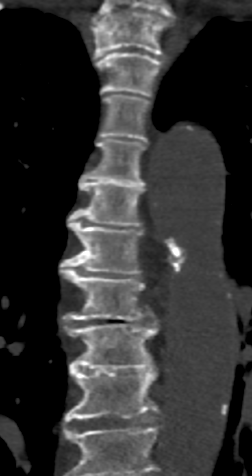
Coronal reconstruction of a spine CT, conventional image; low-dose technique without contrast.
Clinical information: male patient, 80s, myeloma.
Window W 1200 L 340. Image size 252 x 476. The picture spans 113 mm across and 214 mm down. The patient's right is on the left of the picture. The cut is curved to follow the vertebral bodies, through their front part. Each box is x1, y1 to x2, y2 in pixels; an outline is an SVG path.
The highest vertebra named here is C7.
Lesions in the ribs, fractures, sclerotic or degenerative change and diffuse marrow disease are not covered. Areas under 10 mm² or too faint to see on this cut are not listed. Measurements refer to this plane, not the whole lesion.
Levels shown: C7 to T10.
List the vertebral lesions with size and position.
0.6 x 0.3 cm osteolytic lesion, at x1=122 y1=60 x2=134 y2=66.
In all, one osteolytic lesion on this image.